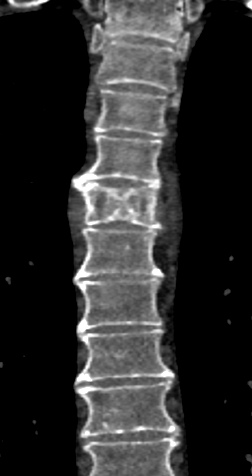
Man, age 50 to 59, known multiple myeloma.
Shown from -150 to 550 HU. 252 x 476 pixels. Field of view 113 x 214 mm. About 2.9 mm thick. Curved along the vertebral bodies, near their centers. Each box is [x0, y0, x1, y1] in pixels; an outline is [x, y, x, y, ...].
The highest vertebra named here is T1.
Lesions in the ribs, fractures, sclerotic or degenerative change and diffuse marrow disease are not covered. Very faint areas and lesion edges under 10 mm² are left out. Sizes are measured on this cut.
Spine CT, coronal reformat, conventional image; low-dose technique without contrast.
Vertebrae in view: T1 to T10.
Findings:
| Finding | Size | Location |
|---|---|---|
| osteolytic lesion | 12 by 5 mm | [94, 191, 105, 217] |
| osteolytic lesion | 10 by 6 mm, mean about 60 HU | [90, 391, 110, 404] |